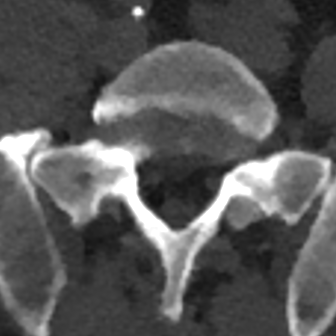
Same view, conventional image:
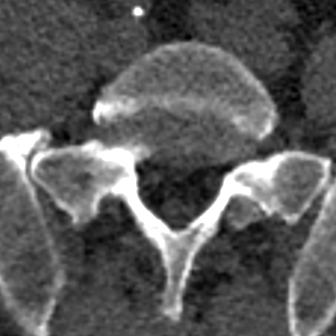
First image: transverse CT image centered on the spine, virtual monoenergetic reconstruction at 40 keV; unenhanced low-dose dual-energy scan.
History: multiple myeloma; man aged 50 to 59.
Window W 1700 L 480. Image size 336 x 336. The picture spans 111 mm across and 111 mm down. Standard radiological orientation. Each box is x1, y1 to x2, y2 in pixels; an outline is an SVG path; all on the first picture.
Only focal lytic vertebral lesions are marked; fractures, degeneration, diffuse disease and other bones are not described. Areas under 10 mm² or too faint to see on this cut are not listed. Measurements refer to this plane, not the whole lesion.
Region: lumbar spine.
This is L5.
Vertebra: x1=94 y1=42 x2=276 y2=227.
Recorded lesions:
No focal lytic lesion is marked on this image.